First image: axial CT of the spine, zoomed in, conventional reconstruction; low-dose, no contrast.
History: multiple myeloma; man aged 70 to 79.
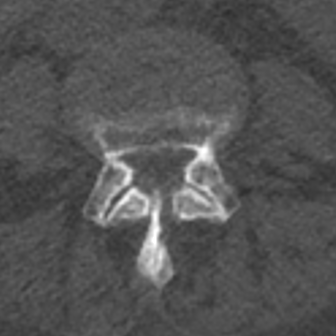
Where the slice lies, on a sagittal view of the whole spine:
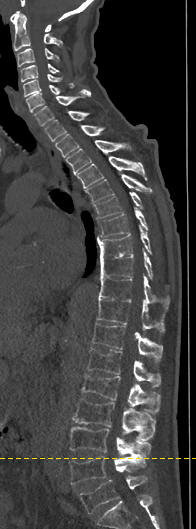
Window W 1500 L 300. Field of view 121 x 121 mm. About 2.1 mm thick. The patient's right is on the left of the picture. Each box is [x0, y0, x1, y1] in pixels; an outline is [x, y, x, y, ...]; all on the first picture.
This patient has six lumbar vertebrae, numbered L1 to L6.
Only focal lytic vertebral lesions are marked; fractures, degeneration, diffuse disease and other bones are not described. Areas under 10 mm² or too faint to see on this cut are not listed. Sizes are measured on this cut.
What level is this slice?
The slice cuts parts of L4 and L5.
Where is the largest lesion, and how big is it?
1.5 x 0.5 cm focal osteolytic lesion, outline [165, 129, 182, 130, 182, 141, 174, 138, 162, 138, 151, 144, 143, 143, 145, 134, 152, 139]; mean about 20 HU.